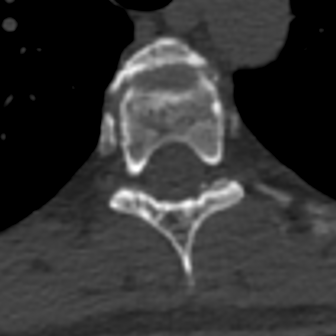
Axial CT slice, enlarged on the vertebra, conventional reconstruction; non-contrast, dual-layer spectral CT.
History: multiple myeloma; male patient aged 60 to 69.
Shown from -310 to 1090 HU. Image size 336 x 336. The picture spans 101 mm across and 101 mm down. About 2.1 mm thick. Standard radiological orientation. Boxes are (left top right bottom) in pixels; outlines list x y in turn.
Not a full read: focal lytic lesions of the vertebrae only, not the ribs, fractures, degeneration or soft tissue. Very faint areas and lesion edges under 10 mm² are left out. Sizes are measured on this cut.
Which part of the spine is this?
The slice lies in the thoracic spine.
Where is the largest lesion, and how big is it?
No lytic lesion is recorded on this cut.